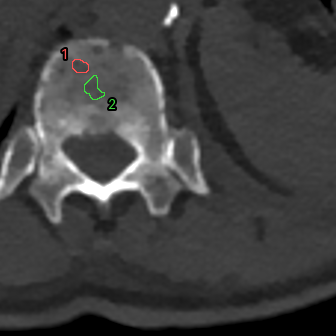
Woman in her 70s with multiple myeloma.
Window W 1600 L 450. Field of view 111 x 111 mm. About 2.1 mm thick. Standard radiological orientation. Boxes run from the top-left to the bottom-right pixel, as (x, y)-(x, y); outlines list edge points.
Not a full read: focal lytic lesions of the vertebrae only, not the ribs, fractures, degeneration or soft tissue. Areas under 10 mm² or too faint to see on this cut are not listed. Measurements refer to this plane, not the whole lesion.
Axial CT slice, enlarged on the vertebra, 40 keV virtual monoenergetic image; low-dose, no contrast.
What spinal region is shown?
Thoracic spine.
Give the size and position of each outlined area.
1. 5 mm focal osteolytic lesion, at (73, 60)-(87, 71).
2. 7 mm focal osteolytic lesion, at (85, 76)-(103, 98).